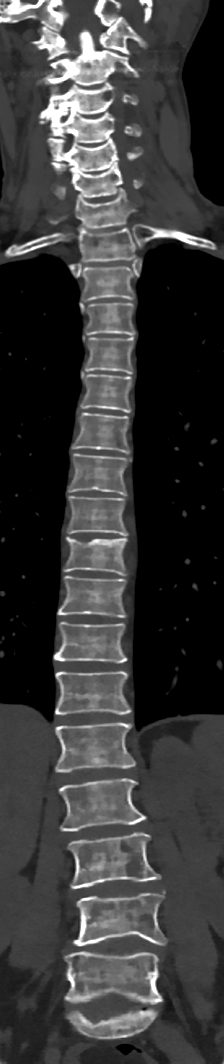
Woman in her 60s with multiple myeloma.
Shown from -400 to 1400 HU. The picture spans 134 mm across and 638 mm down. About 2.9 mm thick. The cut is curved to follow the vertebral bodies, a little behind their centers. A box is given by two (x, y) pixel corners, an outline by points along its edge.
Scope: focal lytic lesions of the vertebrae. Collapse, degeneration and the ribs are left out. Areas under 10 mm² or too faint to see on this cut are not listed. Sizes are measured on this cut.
Spine CT, coronal reformat, 40 keV virtual monoenergetic image; low-dose, no contrast.
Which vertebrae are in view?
Vertebrae in view: C1 to L5.
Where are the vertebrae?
C1: (33, 18)-(145, 58)
C2: (39, 33)-(137, 85)
C3: (40, 83)-(138, 118)
C4: (40, 111)-(141, 143)
C5: (48, 138)-(141, 170)
C6: (54, 164)-(141, 197)
C7: (51, 189)-(134, 228)
T1: (78, 228)-(136, 261)
T2: (82, 267)-(134, 300)
T3: (85, 303)-(134, 334)
T4: (85, 338)-(134, 373)
T5: (82, 375)-(131, 411)
T6: (73, 412)-(128, 452)
T7: (69, 454)-(126, 494)
T8: (67, 497)-(126, 534)
T9: (64, 538)-(126, 574)
T10: (57, 577)-(124, 617)
T11: (54, 623)-(126, 662)
T12: (55, 672)-(131, 714)
L1: (55, 722)-(136, 771)
L2: (59, 779)-(145, 830)
L3: (69, 833)-(160, 888)
L4: (74, 893)-(165, 945)
L5: (65, 952)-(162, 1003)
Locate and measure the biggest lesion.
16 x 11 mm focal lytic lesion, in 2 parts (size of the first), (125, 853)-(142, 877) and (121, 841)-(132, 852).
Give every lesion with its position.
- 7 x 6 mm focal lytic lesion, at (102, 91)-(111, 100).
- 4 x 3 mm focal lytic lesion, at (111, 174)-(116, 179).
- 6 x 3 mm focal lytic lesion, at (121, 200)-(128, 206).
- 7 x 5 mm focal lytic lesion, at (90, 237)-(98, 246).
- 10 x 6 mm focal lytic lesion, at (114, 233)-(129, 243).
- 6 x 5 mm focal lytic lesion, at (119, 356)-(126, 365).
- 5 x 4 mm focal lytic lesion, at (80, 699)-(88, 705).
- 13 x 7 mm focal lytic lesion, at (79, 847)-(90, 868).
- 16 x 11 mm focal lytic lesion, in 2 parts (size of the first), (125, 853)-(142, 877) and (121, 841)-(132, 852).
- 12 x 7 mm focal lytic lesion, at (137, 914)-(154, 927).
- 10 x 5 mm focal lytic lesion, at (72, 956)-(79, 971).
- 8 x 6 mm focal lytic lesion, at (75, 981)-(84, 992).
- 7 x 3 mm focal lytic lesion, at (150, 960)-(154, 970).